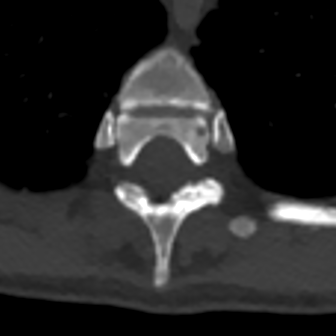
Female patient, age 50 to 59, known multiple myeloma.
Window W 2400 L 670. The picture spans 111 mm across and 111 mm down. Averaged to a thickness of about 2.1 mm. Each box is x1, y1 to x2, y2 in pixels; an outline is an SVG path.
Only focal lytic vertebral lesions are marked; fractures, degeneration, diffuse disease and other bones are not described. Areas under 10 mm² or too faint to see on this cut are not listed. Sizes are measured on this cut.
Axial CT of the spine, zoomed in, monoenergetic 40 keV image; low-dose, no contrast.
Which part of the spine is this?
Region: thoracic spine.
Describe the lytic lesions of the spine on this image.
No lytic lesion is recorded on this cut.